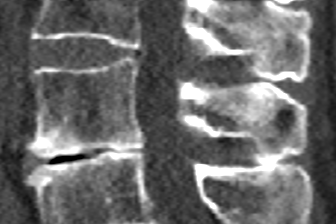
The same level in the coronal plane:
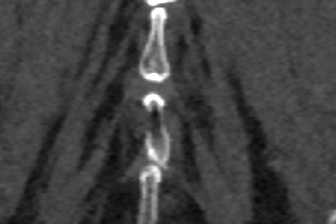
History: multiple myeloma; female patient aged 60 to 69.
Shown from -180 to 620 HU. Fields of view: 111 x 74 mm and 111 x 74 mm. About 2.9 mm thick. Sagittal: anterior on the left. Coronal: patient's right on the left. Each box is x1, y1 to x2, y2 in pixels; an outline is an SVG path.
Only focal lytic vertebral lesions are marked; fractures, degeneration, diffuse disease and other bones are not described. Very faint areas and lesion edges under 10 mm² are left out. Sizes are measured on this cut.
Two enlarged CT reformats of a vertebra, sagittal then coronal, conventional image; unenhanced low-dose dual-energy scan.
Region: lumbar spine.
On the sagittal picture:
| Finding | Size | Location |
|---|---|---|
| osteolytic lesion | partly visible | x1=65 y1=0 x2=90 y2=18 |
| osteolytic lesion | 12 x 5 mm, attenuation near 10 HU | outline M83 74L90 81V92L98 98L94 109L79 92L76 80Z |
| osteolytic lesion | 9 x 6 mm, attenuation near -10 HU | x1=274 y1=108 x2=294 y2=135 |
| osteolytic lesion | 14 x 8 mm, attenuation near 20 HU | outline M121 174H128L131 177L128 185H133L134 190L130 195L137 197L140 204L139 212H124L122 211L123 205L114 201L124 196L120 190L123 184L119 180Z |
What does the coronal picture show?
| Finding | Size | Location |
|---|---|---|
| osteolytic lesion | 9 x 4 mm | x1=149 y1=110 x2=162 y2=137 |
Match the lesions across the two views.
The lesion at x1=274 y1=108 x2=294 y2=135 (sagittal) is the one at x1=149 y1=110 x2=162 y2=137 (coronal): 7 mm front to back, 4 mm side to side, 9 mm tall.